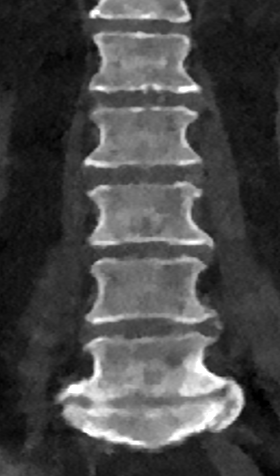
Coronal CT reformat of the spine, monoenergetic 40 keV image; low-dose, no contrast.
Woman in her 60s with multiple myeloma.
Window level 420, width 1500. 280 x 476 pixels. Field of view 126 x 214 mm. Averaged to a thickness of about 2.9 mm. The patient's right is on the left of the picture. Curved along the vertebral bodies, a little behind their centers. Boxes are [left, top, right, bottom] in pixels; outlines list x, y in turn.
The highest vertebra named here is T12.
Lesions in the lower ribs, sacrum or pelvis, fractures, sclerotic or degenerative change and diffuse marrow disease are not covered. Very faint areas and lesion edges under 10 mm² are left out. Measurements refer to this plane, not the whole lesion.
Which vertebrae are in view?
Vertebrae in view: T12 to L5.
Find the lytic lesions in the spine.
5 mm focal osteolytic lesion, at [165, 2, 175, 9].
8 mm focal osteolytic lesion, at [165, 115, 175, 130].
8 mm focal osteolytic lesion, at [165, 354, 182, 367].